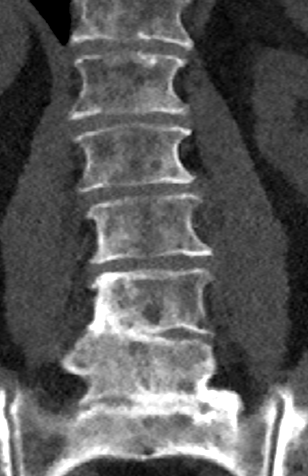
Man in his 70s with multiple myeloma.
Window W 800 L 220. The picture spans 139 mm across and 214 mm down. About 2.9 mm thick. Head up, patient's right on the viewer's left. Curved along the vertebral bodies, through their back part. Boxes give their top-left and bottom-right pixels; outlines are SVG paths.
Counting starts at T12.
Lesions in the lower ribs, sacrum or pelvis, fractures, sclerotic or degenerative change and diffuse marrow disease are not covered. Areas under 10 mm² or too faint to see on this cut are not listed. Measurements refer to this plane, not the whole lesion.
Coronal CT reformat of the spine, virtual monoenergetic reconstruction at 80 keV; low-dose technique without contrast.
Levels shown: T12 to L5.
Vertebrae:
T12: x1=71 y1=0 x2=191 y2=47; L1: x1=69 y1=53 x2=186 y2=118; L2: x1=75 y1=124 x2=193 y2=190; L3: x1=88 y1=194 x2=210 y2=262; L4: x1=88 y1=269 x2=210 y2=333; L5: x1=63 y1=333 x2=228 y2=407
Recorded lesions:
- 14 by 8 mm focal osteolytic lesion, outline M129 62H133L136 65L134 70L143 77V83L139 86H134L131 78L116 69L117 67H123Z.
- 5 by 3 mm focal osteolytic lesion, at x1=99 y1=148 x2=108 y2=156.
- 15 by 9 mm focal osteolytic lesion, at x1=144 y1=290 x2=163 y2=322.
- 9 by 6 mm focal osteolytic lesion, at x1=129 y1=342 x2=147 y2=355.
- 6 by 4 mm focal osteolytic lesion, at x1=181 y1=383 x2=193 y2=391.